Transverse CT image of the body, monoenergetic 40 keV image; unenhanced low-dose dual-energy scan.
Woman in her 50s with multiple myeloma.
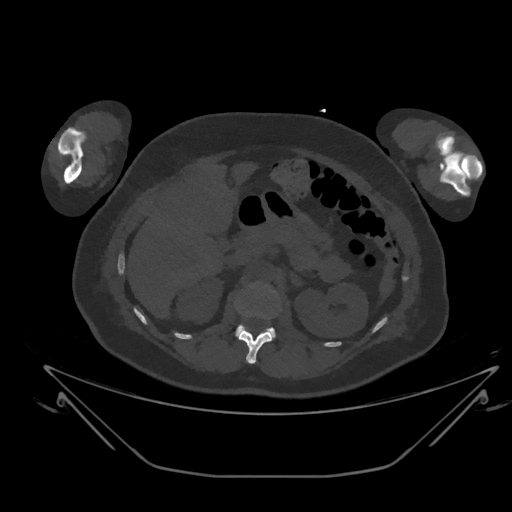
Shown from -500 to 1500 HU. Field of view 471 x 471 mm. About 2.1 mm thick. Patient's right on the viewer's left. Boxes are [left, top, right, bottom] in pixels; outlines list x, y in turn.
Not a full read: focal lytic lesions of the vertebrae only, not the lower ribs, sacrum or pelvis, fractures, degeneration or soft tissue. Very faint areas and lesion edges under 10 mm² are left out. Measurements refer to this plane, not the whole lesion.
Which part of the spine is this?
The slice lies in the lumbar spine.
Vertebra: [239, 331, 271, 362].
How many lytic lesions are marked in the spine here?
No focal lytic lesion is marked on this image.